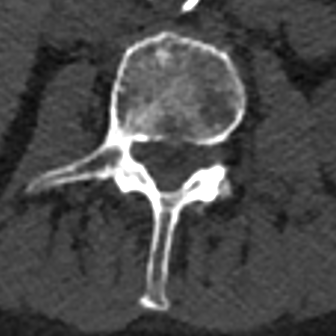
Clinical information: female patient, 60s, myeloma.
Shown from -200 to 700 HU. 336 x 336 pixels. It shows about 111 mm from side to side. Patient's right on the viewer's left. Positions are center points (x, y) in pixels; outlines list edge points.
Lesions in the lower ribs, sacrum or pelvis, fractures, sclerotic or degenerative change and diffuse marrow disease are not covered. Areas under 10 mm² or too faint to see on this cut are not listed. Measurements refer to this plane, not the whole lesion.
Spine CT, axial close-up, standard (polyenergetic) image; low-dose technique without contrast.
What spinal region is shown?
Lumbar spine.
Level: L3.
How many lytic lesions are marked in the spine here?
Two focal lytic lesions.
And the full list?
- 11 mm focal lytic lesion, at center (125, 104).
- 13 mm focal lytic lesion, at center (216, 107).